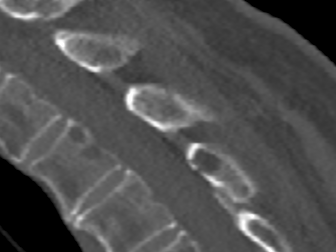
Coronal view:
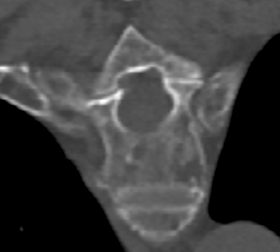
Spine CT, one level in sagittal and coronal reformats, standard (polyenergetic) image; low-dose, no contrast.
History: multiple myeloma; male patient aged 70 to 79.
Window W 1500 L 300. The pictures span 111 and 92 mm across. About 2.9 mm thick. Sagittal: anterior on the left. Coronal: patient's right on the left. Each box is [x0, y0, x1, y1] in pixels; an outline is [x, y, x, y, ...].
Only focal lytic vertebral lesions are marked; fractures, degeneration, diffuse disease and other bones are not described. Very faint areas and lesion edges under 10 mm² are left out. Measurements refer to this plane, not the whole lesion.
The pictures show the thoracic spine.
The pictures are centered on T3. Also in view: T1, T2, T4 and T5.
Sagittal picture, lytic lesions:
Focal osteolytic lesion, partly visible, seen as 2 separate areas, outline [7, 103, 22, 111, 25, 117, 25, 130, 13, 123, 6, 113, 0, 113, 0, 105] and outline [4, 124, 7, 124, 19, 149, 17, 154, 10, 153, 5, 140, 0, 137, 0, 125].
Focal osteolytic lesion, 12 x 5 mm, outline [56, 166, 66, 169, 67, 174, 75, 182, 78, 194, 73, 198, 68, 198, 62, 189].
Focal osteolytic lesion, 6 x 4 mm, at [71, 127, 84, 142].
Focal osteolytic lesion, 6 x 4 mm, at [82, 145, 100, 158].
Focal osteolytic lesion, partly visible, outline [121, 209, 125, 209, 126, 216, 137, 225, 141, 235, 139, 239, 126, 246, 126, 251, 115, 251, 112, 243, 121, 233, 121, 225, 118, 221, 118, 211].
Focal osteolytic lesion, 8 x 6 mm, at [198, 151, 217, 171].
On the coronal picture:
- Focal osteolytic lesion, 8 x 4 mm, at [106, 127, 122, 148].
- Focal osteolytic lesion, 5 x 4 mm, at [132, 145, 146, 158].
- Focal osteolytic lesion, 10 x 8 mm, at [174, 158, 202, 183].
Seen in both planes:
Sagittal [82, 145, 100, 158] matches coronal [132, 145, 146, 158].